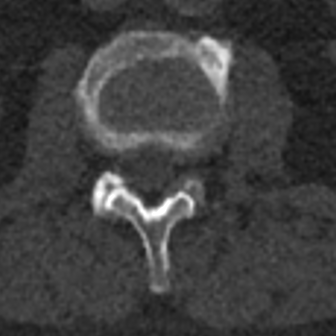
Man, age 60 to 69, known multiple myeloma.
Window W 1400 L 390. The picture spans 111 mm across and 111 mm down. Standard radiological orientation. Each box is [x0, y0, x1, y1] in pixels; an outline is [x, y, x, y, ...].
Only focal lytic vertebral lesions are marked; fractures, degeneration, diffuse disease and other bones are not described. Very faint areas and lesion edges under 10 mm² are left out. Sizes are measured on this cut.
Transverse CT image centered on the spine, conventional reconstruction; non-contrast, dual-layer spectral CT.
Region: lumbar spine.
Recorded lesions:
No focal lytic lesion is marked on this image.